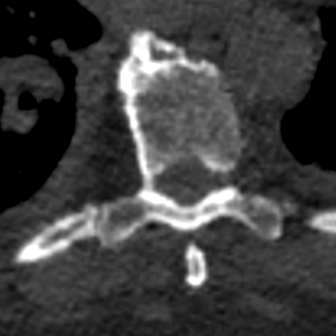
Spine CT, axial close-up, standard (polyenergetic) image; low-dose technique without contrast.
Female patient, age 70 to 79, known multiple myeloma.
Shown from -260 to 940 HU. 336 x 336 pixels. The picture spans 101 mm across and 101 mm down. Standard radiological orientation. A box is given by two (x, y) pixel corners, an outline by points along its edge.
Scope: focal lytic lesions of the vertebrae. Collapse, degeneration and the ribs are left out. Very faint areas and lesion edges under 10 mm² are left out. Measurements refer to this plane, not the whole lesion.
Region: thoracic spine.
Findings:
- Lytic lesion, 11 mm, outline (153, 120) (157, 125) (171, 127) (166, 133) (174, 139) (174, 143) (163, 146) (150, 131) (143, 129) (145, 122).